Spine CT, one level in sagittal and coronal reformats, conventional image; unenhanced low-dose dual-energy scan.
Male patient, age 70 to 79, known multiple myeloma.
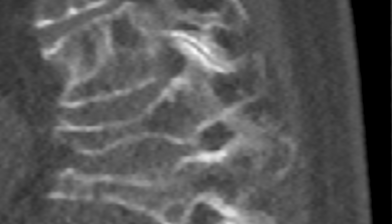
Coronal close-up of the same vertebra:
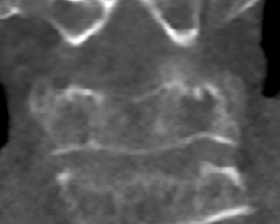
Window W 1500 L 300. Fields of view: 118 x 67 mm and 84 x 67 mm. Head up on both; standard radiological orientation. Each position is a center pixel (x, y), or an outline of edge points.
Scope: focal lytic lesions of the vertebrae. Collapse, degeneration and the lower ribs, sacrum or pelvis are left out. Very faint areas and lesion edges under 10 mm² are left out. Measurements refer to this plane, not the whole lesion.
Region: thoracic and lumbar spine.
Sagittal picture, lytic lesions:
| Finding | Size | Location |
|---|---|---|
| focal osteolytic lesion | partly visible | center (55, 7) |
| focal osteolytic lesion | 6 x 4 mm | center (86, 43) |
| focal osteolytic lesion | 10 x 8 mm | center (126, 32) |
| focal osteolytic lesion | partly visible | center (200, 5) |
| focal osteolytic lesion | 14 x 9 mm | center (168, 116) |
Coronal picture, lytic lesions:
| Label | Size on this cut | Position |
|---|---|---|
| focal osteolytic lesion | 8 x 7 mm | center (176, 16) |
| focal osteolytic lesion | 12 x 9 mm | center (197, 113) |
| focal osteolytic lesion | 14 x 6 mm | center (149, 204) |
| focal osteolytic lesion | 6 x 4 mm | center (212, 190) |
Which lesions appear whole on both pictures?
The lesion at center (126, 32) (sagittal) is the one at center (176, 16) (coronal): 8 mm front to back, 8 mm side to side, 8 mm tall.
Sagittal center (168, 116) matches coronal center (197, 113); AP 12 mm, transverse 10 mm, craniocaudal 11 mm.